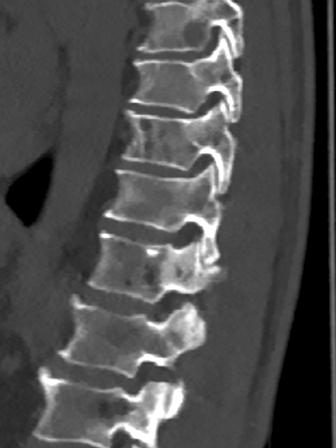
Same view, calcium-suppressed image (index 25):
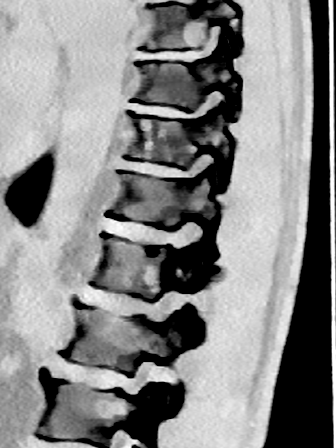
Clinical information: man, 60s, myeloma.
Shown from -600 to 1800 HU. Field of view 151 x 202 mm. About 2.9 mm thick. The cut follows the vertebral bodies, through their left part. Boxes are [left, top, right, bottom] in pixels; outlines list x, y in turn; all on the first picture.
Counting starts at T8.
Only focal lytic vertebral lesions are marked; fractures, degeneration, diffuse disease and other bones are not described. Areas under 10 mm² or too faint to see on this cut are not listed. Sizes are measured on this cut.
Top picture: sagittal reconstruction of a spine CT, monoenergetic 40 keV image; unenhanced low-dose dual-energy scan.
The image shows T8 to L2.
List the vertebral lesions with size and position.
Focal osteolytic lesion, 12 by 9 mm, at [184, 23, 204, 46]. Focal osteolytic lesion, 7 by 4 mm, at [140, 119, 150, 133]. Focal osteolytic lesion, 12 by 5 mm, at [144, 265, 157, 290]. 9 by 7 mm focal osteolytic lesion, at [99, 400, 116, 417].
Summary: four focal osteolytic lesions.